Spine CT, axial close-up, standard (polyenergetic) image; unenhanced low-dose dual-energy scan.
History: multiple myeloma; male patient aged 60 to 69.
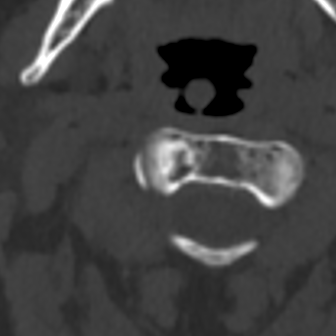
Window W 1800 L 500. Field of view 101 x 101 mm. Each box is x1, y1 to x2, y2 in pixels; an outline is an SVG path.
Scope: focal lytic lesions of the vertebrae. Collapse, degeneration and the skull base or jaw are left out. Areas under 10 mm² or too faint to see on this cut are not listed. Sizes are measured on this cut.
Levels in the slice: C1 and C2.
Vertebra: x1=146 y1=128 x2=304 y2=208.
Spine lesions on this image:
[{"label": "focal lytic lesion", "size": "12 x 10 mm", "location": "outline M215 142L236 155L233 165L239 171V175L226 176L218 173L210 176L205 172V168L216 160L211 151V146Z"}]